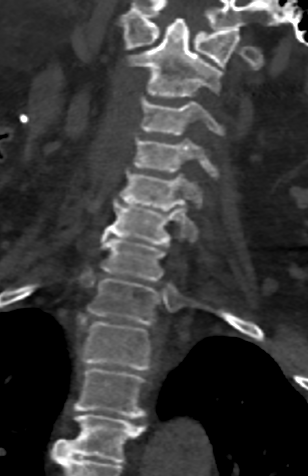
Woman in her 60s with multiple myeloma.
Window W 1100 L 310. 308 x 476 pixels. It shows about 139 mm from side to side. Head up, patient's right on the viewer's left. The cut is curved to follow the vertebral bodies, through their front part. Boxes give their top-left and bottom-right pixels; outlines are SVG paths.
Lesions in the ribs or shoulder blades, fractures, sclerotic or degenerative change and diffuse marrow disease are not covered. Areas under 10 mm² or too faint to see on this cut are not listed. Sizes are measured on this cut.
Spine CT, coronal reformat, conventional image; low-dose, no contrast.
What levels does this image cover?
Vertebrae in view: C1 to T5.
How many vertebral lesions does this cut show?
Three osteolytic lesions.
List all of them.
1.7 x 0.6 cm osteolytic lesion, at x1=161 y1=64 x2=198 y2=78.
0.5 x 0.3 cm osteolytic lesion, at x1=164 y1=150 x2=175 y2=156.
1.0 x 0.6 cm osteolytic lesion, at x1=133 y1=288 x2=149 y2=304.